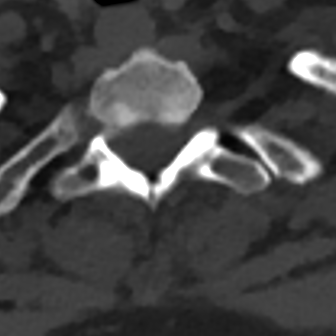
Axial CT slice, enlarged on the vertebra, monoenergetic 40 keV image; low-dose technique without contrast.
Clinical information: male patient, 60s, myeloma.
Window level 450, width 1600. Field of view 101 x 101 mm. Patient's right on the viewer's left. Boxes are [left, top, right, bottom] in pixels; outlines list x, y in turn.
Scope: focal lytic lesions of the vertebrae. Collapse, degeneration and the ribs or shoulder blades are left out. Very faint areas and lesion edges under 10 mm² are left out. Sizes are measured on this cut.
Region: thoracic spine.
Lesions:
Focal osteolytic lesion, 4 x 3 mm, at [81, 168, 93, 178].